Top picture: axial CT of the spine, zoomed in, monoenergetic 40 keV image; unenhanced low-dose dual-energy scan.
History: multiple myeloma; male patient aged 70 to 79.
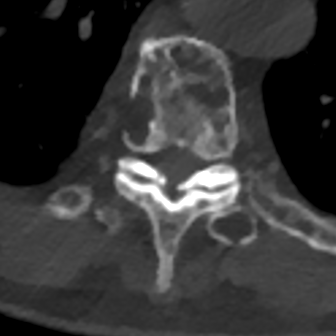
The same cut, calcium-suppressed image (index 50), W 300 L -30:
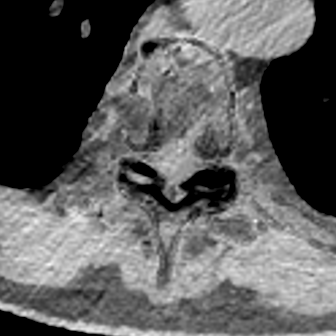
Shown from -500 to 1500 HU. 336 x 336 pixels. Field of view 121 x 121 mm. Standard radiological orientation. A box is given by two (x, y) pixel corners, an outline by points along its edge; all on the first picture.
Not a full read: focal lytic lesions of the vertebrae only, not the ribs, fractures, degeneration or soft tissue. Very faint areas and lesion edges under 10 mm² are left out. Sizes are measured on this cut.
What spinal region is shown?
Thoracic spine.
The vertebra's cross-section is at (113, 35)-(244, 289).
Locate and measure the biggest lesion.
Lytic lesion, 2.6 x 0.9 cm, at (127, 73)-(153, 144).
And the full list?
- Lytic lesion, 2.6 x 0.9 cm, at (127, 73)-(153, 144).
- Lytic lesion, 1.7 x 0.9 cm, seen as 3 separate areas, of which the first was measured, (184, 82)-(229, 110), outline (177, 46) (180, 47) (185, 57) (189, 57) (194, 50) (197, 50) (199, 53) (197, 61) (209, 60) (210, 71) (206, 75) (200, 72) (182, 72) (170, 54) (170, 50) and (214, 120)-(226, 132).
- Lytic lesion, 1.1 x 0.8 cm, at (219, 217)-(248, 238).